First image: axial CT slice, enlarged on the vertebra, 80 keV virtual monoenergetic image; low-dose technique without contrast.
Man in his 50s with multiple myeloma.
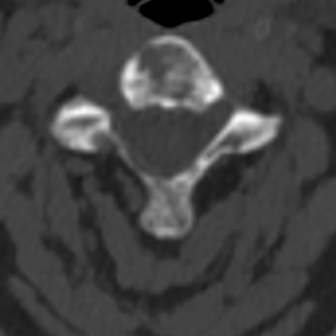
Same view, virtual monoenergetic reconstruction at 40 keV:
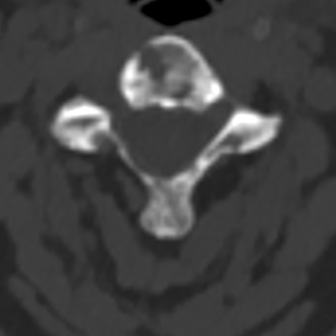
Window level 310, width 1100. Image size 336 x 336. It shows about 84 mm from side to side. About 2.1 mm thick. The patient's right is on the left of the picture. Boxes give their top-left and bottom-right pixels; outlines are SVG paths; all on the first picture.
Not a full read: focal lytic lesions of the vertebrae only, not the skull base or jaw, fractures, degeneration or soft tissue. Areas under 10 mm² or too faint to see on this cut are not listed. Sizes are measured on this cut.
Cervical spine.
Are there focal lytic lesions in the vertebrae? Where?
0.9 x 0.5 cm lytic lesion, at x1=141 y1=48 x2=167 y2=78.